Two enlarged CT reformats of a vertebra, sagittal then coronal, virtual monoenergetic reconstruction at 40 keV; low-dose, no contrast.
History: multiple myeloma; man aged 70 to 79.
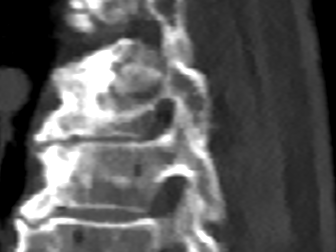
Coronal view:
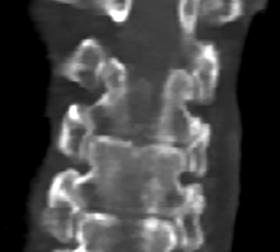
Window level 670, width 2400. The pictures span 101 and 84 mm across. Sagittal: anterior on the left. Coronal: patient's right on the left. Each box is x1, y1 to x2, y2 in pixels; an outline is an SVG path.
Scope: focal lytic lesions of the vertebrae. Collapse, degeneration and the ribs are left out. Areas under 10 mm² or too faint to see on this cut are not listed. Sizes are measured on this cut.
Region: thoracic spine.
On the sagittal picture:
| Label | Size on this cut | Position |
|---|---|---|
| lytic lesion | 8 mm | x1=132 y1=111 x2=156 y2=135 |
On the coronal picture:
| Label | Size on this cut | Position |
|---|---|---|
| lytic lesion | 8 mm | x1=92 y1=107 x2=112 y2=130 |
| lytic lesion | 5 mm | x1=164 y1=190 x2=179 y2=206 |
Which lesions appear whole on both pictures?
The lesion at x1=132 y1=111 x2=156 y2=135 (sagittal) is the one at x1=92 y1=107 x2=112 y2=130 (coronal): 7 mm front to back, 6 mm side to side, 7 mm tall.